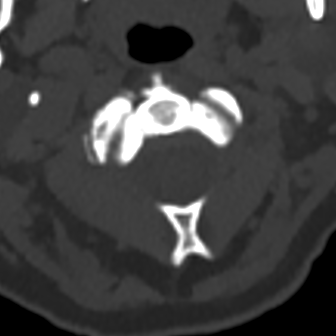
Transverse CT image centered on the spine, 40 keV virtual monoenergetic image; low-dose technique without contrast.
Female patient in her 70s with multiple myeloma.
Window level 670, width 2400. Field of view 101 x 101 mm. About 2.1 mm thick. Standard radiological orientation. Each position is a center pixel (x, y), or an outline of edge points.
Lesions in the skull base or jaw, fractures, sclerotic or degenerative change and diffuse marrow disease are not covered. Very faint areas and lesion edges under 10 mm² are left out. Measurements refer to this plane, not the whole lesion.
The slice cuts parts of C1 and C2.
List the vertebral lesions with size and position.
No lytic lesion was outlined on this cut.